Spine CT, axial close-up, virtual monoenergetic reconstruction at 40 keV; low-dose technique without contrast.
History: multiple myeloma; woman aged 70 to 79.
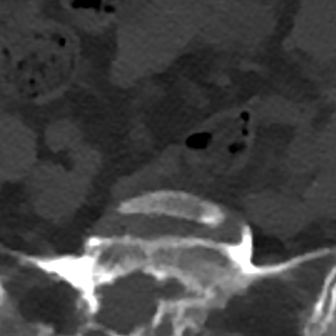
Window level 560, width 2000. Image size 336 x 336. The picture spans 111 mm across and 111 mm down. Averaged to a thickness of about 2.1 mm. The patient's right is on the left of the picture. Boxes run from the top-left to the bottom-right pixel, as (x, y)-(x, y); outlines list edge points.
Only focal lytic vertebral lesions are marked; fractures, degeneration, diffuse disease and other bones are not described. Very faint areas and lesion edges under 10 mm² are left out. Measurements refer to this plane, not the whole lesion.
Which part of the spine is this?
Lumbar spine.
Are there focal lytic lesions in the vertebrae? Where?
No lytic lesion is recorded on this cut.